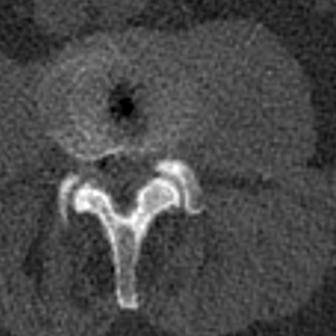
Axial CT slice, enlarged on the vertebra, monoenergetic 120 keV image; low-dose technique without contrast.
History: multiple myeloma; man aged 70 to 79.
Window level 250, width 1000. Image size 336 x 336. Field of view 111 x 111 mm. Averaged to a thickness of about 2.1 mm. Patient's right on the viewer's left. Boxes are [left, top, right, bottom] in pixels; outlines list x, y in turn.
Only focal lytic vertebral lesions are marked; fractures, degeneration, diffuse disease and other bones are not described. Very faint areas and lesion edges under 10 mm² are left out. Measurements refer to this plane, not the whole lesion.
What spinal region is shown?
Region: lumbar spine.
The slice cuts parts of L3 and L4.
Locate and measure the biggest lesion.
No lytic lesion is recorded on this cut.